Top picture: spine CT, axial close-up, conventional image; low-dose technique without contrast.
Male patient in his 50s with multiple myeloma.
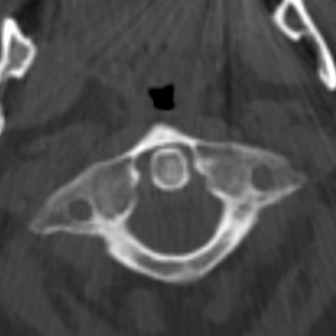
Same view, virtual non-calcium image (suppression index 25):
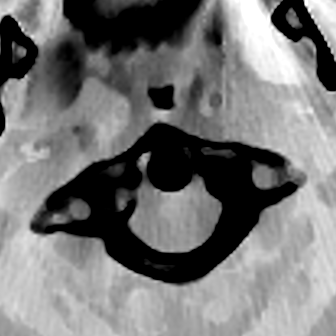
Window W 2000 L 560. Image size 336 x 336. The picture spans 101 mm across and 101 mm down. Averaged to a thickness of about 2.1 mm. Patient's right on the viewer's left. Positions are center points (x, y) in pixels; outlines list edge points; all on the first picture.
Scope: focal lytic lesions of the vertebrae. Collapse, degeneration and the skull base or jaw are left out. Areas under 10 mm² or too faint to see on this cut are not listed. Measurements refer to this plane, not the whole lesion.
The slice cuts parts of C1 and C2.
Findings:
No lytic lesion was outlined on this cut.